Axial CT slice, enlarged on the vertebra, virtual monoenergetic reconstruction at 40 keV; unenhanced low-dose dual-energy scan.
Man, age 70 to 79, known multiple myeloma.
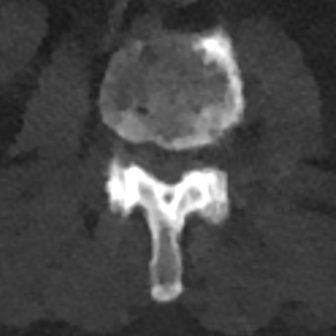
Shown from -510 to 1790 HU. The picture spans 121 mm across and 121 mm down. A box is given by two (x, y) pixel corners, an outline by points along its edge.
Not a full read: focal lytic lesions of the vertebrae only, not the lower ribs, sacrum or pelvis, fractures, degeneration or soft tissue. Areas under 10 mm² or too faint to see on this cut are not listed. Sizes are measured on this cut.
Region: lumbar spine.
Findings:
6 mm focal osteolytic lesion, at (143, 46)-(156, 61).